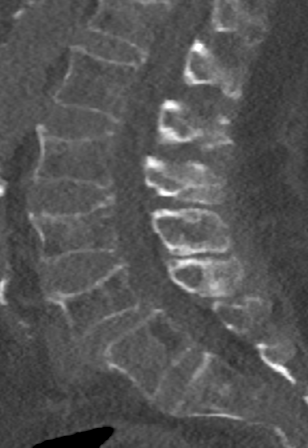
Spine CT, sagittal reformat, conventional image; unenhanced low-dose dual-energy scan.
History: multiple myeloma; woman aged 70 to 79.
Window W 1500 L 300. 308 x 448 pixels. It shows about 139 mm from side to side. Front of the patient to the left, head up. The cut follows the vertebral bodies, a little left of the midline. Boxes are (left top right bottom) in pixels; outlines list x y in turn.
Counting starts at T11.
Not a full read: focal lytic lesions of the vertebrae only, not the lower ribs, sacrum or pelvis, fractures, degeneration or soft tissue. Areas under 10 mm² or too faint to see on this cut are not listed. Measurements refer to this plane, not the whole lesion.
Vertebrae in view: T11 to L5.
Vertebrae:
T11: (210 0 265 44); T12: (90 0 241 98); L1: (53 47 230 149); L2: (34 124 222 204); L3: (29 197 230 262); L4: (47 257 245 336); L5: (105 300 257 397)
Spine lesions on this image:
| Finding | Size | Location |
|---|---|---|
| osteolytic lesion | 9 x 5 mm | (183 225 202 240) |
| osteolytic lesion | 7 x 5 mm | (107 277 121 288) |
| osteolytic lesion | 15 x 8 mm, about -40 HU inside | outline (156 323 165 324 168 330 178 337 179 343 175 348 167 349 167 345 152 332 150 328) |